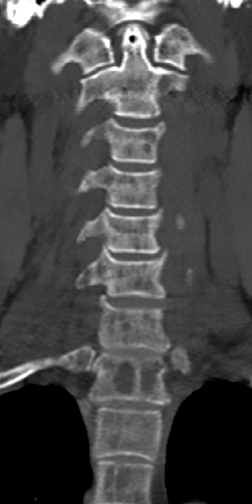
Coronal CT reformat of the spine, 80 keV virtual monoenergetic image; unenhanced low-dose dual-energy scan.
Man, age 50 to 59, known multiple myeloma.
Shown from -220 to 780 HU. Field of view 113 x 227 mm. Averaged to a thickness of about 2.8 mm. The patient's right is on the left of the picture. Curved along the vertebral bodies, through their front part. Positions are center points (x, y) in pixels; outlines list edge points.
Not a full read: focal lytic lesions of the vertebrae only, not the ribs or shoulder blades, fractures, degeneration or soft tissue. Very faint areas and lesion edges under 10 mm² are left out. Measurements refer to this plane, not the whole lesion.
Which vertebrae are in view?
Vertebrae in view: C1 to T3.
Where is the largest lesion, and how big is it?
Lytic lesion, 1.4 x 0.9 cm, seen as 2 separate areas, of which the first was measured, center (123, 377) and center (151, 376).
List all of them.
- Lytic lesion, 0.5 x 0.3 cm, at center (165, 79).
- Lytic lesion, 0.6 x 0.4 cm, at center (147, 136).
- Lytic lesion, 0.8 x 0.3 cm, at center (142, 285).
- Lytic lesion, 1.4 x 0.9 cm, seen as 2 separate areas, of which the first was measured, center (123, 377) and center (151, 376).
- Lytic lesion, 0.5 x 0.4 cm, at center (112, 441).
- Lytic lesion, 1.0 x 0.6 cm, at center (122, 477).